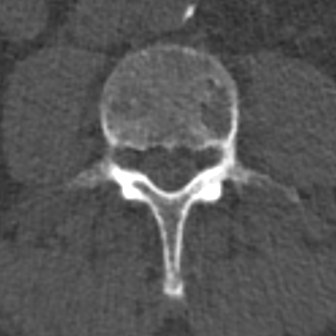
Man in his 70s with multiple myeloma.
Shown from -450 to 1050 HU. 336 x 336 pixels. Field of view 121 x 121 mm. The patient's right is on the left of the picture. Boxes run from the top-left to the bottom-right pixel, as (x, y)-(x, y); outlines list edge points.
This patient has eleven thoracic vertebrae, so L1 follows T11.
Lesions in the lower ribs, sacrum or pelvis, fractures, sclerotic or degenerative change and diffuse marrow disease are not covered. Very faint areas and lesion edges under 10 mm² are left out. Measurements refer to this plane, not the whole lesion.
Axial CT slice, enlarged on the vertebra, conventional reconstruction; low-dose, no contrast.
Region: lumbar spine.
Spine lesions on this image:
21 x 11 mm lytic lesion, at (201, 80)-(230, 136).
In all, one lytic lesion on this image.